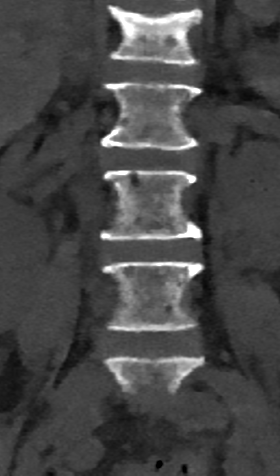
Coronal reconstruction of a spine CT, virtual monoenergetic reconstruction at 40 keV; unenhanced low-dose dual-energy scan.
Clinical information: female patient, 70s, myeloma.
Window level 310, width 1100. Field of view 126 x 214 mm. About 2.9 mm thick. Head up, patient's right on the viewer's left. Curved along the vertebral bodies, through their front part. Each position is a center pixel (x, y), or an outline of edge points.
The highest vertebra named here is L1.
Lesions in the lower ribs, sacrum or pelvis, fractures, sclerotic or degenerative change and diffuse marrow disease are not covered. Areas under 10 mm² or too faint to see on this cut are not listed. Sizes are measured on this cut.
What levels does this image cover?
Vertebrae in view: L1 to L5.
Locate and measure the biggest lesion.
14 x 10 mm focal lytic lesion, at center (151, 383).
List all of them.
5 x 4 mm focal lytic lesion, at center (170, 41).
6 x 4 mm focal lytic lesion, at center (134, 180).
14 x 10 mm focal lytic lesion, at center (151, 383).